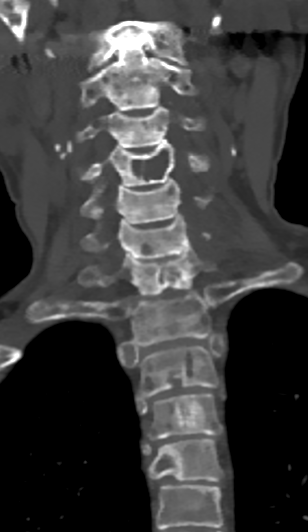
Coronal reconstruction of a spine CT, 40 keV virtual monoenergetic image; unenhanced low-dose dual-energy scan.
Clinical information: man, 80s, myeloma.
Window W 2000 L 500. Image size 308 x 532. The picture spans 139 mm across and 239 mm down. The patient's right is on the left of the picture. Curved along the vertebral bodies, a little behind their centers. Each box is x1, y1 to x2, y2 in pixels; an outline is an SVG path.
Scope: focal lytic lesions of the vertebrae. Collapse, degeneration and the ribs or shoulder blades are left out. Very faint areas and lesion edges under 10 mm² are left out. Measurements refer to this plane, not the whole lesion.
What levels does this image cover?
Levels shown: C1 to T5.
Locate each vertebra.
C1: x1=93 y1=22 x2=185 y2=64; C2: x1=80 y1=39 x2=195 y2=108; C3: x1=76 y1=107 x2=204 y2=148; C4: x1=82 y1=140 x2=207 y2=186; C5: x1=81 y1=169 x2=209 y2=223; C6: x1=82 y1=215 x2=209 y2=258; C7: x1=78 y1=247 x2=215 y2=295; T1: x1=131 y1=292 x2=209 y2=346; T2: x1=141 y1=346 x2=218 y2=395; T3: x1=148 y1=393 x2=220 y2=438; T4: x1=149 y1=439 x2=222 y2=481; T5: x1=156 y1=485 x2=222 y2=528
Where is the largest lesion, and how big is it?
Focal osteolytic lesion, 19 by 12 mm, outline M162 150L168 151V166L161 178L145 180L134 174L132 171L133 160H148L157 156Z.
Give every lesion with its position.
Focal osteolytic lesion, 19 by 12 mm, outline M162 150L168 151V166L161 178L145 180L134 174L132 171L133 160H148L157 156Z.
Focal osteolytic lesion, 5 by 4 mm, at x1=141 y1=243 x2=151 y2=253.
Focal osteolytic lesion, 7 by 5 mm, at x1=121 y1=266 x2=131 y2=280.
Focal osteolytic lesion, 6 by 3 mm, at x1=169 y1=273 x2=179 y2=280.
Focal osteolytic lesion, 6 by 4 mm, at x1=145 y1=377 x2=153 y2=389.
Focal osteolytic lesion, 11 by 3 mm, at x1=186 y1=352 x2=192 y2=376.
Focal osteolytic lesion, 9 by 6 mm, at x1=155 y1=457 x2=172 y2=472.